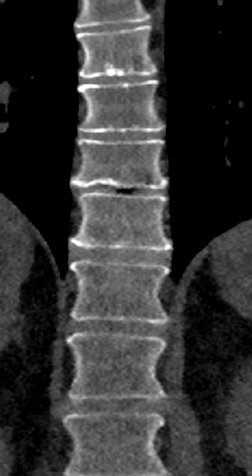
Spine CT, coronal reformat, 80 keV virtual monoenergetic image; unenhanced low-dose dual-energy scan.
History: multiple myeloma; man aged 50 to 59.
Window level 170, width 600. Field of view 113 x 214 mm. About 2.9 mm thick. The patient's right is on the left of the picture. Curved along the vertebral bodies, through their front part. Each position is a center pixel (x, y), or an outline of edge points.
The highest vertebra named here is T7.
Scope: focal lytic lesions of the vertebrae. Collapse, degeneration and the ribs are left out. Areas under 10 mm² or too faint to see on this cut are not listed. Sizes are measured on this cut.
The image shows T7 to L2.
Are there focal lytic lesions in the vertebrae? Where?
| Label | Size on this cut | Position |
|---|---|---|
| lytic lesion | 7 mm | center (137, 62) |
| lytic lesion | 11 mm | center (142, 176) |